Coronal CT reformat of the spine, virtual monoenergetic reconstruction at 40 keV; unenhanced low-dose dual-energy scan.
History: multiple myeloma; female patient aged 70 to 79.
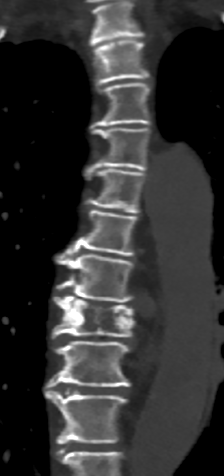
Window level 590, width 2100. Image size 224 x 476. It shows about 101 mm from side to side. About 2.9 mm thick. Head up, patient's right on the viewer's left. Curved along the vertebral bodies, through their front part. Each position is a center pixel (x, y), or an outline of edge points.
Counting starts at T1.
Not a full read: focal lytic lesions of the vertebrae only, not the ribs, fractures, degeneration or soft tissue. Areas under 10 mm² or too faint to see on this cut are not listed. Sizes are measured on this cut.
Vertebrae in view: T1 to T11.
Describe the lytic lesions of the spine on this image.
[{"label": "lytic lesion", "size": "12 x 7 mm", "location": "center (127, 189)"},
{"label": "lytic lesion", "size": "19 x 10 mm", "location": "outline (83, 309) (93, 310) (94, 319) (96, 321) (102, 318) (104, 312) (117, 313) (118, 316) (114, 319) (112, 324) (118, 331) (109, 331) (100, 326) (98, 326) (96, 330) (85, 330) (82, 327) (86, 321) (82, 311)"},
{"label": "lytic lesion", "size": "6 x 3 mm", "location": "center (97, 353)"}]